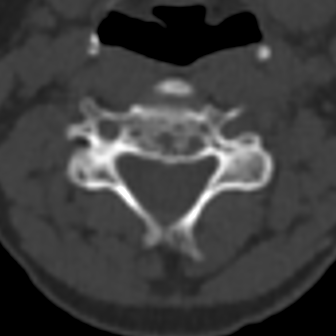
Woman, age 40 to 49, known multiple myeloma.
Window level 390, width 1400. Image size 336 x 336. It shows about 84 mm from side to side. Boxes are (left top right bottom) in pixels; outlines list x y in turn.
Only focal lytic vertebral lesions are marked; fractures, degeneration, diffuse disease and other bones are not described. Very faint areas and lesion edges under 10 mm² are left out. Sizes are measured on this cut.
Transverse CT image centered on the spine, conventional reconstruction; non-contrast, dual-layer spectral CT.
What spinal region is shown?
The slice lies in the cervical spine.
Level: C4.
C4 lies at (64 101 272 256).
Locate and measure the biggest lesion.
- Lytic lesion, 6 mm, seen as 2 separate areas, of which the first was measured, (158 132 176 153) and (185 136 202 154).